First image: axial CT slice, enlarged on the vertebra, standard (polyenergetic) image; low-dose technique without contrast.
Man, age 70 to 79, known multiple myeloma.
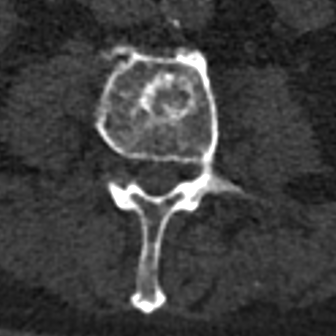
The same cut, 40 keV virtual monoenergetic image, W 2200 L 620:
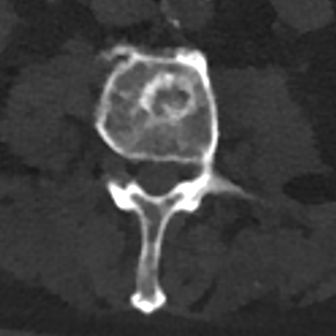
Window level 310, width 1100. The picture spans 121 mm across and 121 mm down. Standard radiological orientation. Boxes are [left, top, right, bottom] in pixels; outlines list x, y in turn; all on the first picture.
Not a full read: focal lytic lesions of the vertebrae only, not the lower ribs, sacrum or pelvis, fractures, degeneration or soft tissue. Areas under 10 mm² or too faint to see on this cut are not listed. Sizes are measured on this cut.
Lumbar spine.
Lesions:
- Focal lytic lesion, 12 x 9 mm, outline [126, 102, 130, 104, 127, 108, 129, 118, 127, 124, 130, 128, 129, 130, 114, 132, 106, 126, 106, 119, 111, 116, 118, 123, 120, 119, 117, 111, 123, 112, 123, 105].